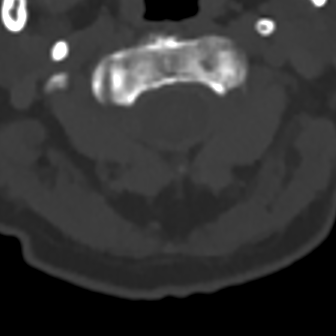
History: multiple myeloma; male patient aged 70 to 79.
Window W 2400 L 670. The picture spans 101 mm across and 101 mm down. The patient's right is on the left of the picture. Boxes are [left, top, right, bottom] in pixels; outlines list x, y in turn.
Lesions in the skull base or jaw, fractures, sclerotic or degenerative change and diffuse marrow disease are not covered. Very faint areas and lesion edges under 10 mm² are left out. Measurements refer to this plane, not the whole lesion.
Axial CT slice, enlarged on the vertebra, 40 keV virtual monoenergetic image; low-dose technique without contrast.
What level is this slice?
The slice cuts parts of C1 and C2.
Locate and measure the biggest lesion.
No focal lytic lesion is marked on this image.